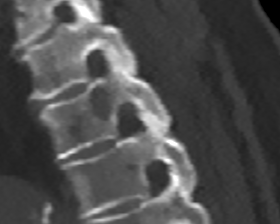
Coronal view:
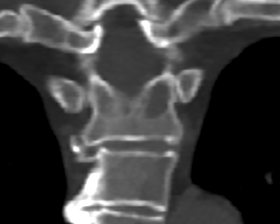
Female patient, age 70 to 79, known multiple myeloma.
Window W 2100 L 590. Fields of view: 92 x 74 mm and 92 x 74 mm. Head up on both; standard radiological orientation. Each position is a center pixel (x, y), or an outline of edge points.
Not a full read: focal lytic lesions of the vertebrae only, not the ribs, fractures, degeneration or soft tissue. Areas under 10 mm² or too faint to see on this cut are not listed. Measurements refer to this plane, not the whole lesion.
Two enlarged CT reformats of a vertebra, sagittal then coronal, virtual monoenergetic reconstruction at 40 keV; unenhanced low-dose dual-energy scan.
The pictures show the thoracic spine.
Centered on T3. Also in view: T1, T2, T4 and T5.
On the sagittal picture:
Lytic lesion, 12 x 7 mm, outline (102, 84) (107, 85) (112, 92) (109, 114) (104, 120) (93, 114) (93, 105) (90, 101) (93, 89).
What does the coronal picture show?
- Lytic lesion, 13 x 7 mm, outline (157, 83) (167, 87) (170, 96) (166, 100) (167, 105) (163, 112) (156, 117) (146, 118) (144, 110) (149, 103) (150, 88).
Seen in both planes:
The lesion at center (101, 102) (sagittal) is the one at center (157, 100) (coronal): 7 mm front to back, 9 mm side to side, 12 mm tall.